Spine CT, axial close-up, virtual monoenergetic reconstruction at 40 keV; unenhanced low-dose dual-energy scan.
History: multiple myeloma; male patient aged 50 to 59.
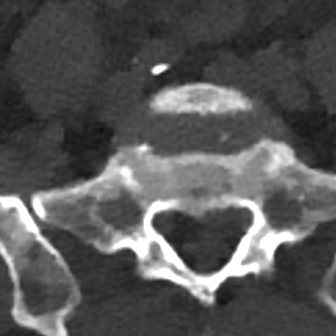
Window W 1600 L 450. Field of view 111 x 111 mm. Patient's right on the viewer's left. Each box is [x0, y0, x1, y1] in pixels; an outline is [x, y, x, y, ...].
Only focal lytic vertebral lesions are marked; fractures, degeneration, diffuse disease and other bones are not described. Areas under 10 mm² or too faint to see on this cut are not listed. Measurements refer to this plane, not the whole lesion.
Lumbar spine.
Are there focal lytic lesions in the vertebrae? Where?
No lytic lesion was outlined on this cut.